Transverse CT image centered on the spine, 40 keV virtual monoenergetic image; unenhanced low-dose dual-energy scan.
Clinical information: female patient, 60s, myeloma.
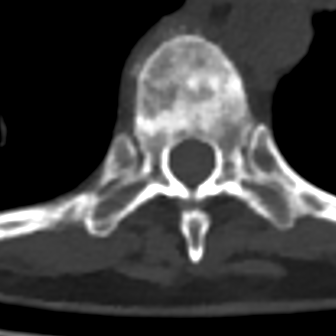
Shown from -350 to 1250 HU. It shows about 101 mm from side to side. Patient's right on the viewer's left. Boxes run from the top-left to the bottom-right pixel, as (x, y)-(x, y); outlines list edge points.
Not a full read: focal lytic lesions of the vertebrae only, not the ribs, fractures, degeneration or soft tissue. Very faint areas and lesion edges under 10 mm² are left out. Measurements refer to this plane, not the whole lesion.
The slice lies in the thoracic spine.
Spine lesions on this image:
No lytic lesion is recorded on this cut.